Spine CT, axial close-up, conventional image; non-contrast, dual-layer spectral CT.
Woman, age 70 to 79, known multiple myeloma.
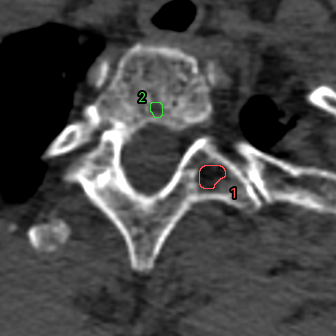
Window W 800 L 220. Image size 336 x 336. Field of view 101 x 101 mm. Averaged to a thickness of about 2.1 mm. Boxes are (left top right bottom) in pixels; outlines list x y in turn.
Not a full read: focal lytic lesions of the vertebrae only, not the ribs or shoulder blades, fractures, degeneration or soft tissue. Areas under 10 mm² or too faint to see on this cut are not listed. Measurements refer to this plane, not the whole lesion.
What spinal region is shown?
The slice lies in the thoracic spine.
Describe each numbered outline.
1. Focal lytic lesion, 8 x 6 mm, outline (205 166 219 166 224 171 224 175 212 187 204 187 200 183 200 171).
2. Focal lytic lesion, 4 x 3 mm, at (151 103 161 116).